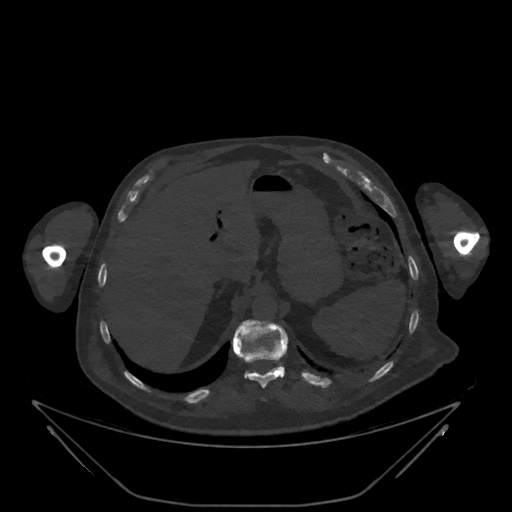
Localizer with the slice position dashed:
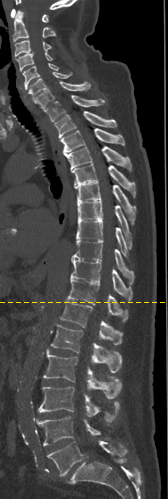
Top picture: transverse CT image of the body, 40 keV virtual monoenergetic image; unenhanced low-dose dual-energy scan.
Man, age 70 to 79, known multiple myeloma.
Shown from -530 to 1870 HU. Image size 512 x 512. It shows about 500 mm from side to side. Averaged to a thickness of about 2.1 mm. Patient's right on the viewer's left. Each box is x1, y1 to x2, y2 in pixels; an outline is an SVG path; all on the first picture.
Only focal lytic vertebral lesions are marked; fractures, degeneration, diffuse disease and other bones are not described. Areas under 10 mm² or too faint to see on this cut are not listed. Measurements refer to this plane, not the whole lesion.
Levels in the slice: T11 and T12.
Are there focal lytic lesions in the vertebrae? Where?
No lytic lesion is recorded on this cut.